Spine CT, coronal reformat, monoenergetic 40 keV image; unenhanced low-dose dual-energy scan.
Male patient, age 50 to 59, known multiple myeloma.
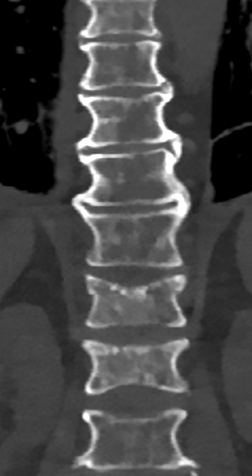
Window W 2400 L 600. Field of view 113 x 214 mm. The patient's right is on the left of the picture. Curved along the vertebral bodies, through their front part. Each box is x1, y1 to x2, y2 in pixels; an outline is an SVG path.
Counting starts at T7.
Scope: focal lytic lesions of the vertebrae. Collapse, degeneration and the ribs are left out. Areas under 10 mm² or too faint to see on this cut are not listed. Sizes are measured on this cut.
Vertebrae in view: T7 to L2.
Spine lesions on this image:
Focal osteolytic lesion, 9 mm, at x1=133 y1=11 x2=145 y2=29. 27 mm focal osteolytic lesion, seen as 2 separate areas, of which the first was measured, outline M127 42H134L137 48V59L142 63L147 61L149 64V73L144 81L132 77H124L123 75L127 69L121 65L111 61L95 60L96 47L102 46L117 50L121 46H126Z and x1=95 y1=66 x2=115 y2=83. Focal osteolytic lesion, 21 mm, at x1=117 y1=102 x2=157 y2=141. Focal osteolytic lesion, 33 mm, outline M138 154L162 155L149 158L154 164L139 181L162 184L164 192L156 198L111 201L112 186L98 167V162L115 160V164H121L124 158L133 159Z. Focal osteolytic lesion, 35 mm, outline M158 216L169 217L170 226L158 234L145 258L133 259L128 252L122 258L106 259L104 257L106 250L112 245H117L123 238L114 229L117 222H130L132 229L128 239L136 241L144 231V225L140 218L152 219Z. 12 mm focal osteolytic lesion, seen as 2 separate areas, of which the first was measured, outline M161 283L168 284L165 289L170 292L165 293L164 295L166 299L172 303L170 307L155 305L152 295L148 292L158 289L161 286Z and x1=157 y1=310 x2=177 y2=324. Focal osteolytic lesion, 5 mm, at x1=92 y1=378 x2=99 y2=387. Focal osteolytic lesion, 7 mm, at x1=152 y1=349 x2=164 y2=359. 6 mm focal osteolytic lesion, at x1=157 y1=373 x2=166 y2=383. 26 mm focal osteolytic lesion, seen as 2 separate areas, of which the first was measured, x1=133 y1=418 x2=174 y2=464 and x1=92 y1=417 x2=132 y2=462.
Total: ten focal osteolytic lesions. The largest measures 35 mm.